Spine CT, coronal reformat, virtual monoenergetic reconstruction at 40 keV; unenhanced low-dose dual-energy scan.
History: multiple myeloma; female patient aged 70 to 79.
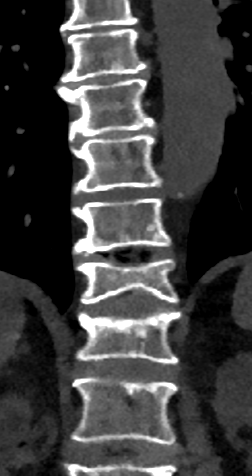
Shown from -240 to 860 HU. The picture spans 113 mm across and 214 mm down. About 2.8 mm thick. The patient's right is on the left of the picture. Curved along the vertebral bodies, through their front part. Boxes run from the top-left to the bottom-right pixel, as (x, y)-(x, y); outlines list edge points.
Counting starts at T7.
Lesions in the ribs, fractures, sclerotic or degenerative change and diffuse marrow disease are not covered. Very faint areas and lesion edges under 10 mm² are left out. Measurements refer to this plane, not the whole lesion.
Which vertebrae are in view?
The image shows T7 to L3.
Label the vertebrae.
T7: (63, 0)-(135, 28); T8: (63, 29)-(145, 80); T9: (60, 80)-(152, 136); T10: (75, 136)-(160, 191); T11: (75, 199)-(168, 251); T12: (79, 259)-(177, 303); L1: (77, 312)-(179, 363); L2: (72, 379)-(176, 443); L3: (68, 464)-(175, 475)
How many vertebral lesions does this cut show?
Eight lytic lesions.
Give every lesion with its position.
Partly shown lytic lesion, at (85, 0)-(111, 19).
17 mm lytic lesion, at (87, 87)-(123, 102).
19 mm lytic lesion, at (95, 107)-(135, 126).
5 mm lytic lesion, at (112, 148)-(119, 158).
6 mm lytic lesion, at (128, 143)-(135, 154).
12 mm lytic lesion, at (141, 330)-(162, 355).
8 mm lytic lesion, at (120, 390)-(133, 406).
5 mm lytic lesion, at (149, 425)-(157, 435).